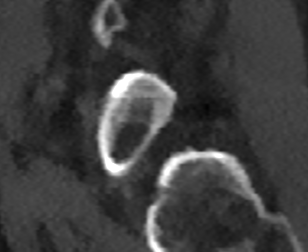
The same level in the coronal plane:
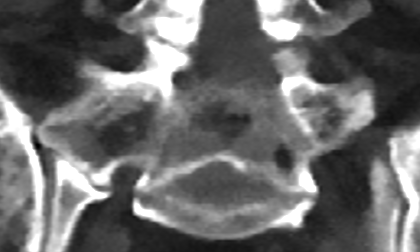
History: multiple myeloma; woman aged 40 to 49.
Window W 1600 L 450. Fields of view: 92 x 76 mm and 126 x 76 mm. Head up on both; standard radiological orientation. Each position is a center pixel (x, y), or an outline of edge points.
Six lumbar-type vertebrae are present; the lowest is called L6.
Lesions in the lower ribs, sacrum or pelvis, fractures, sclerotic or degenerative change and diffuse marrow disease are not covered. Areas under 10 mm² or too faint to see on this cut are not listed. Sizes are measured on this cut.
Sagittal and coronal CT close-ups of one vertebra, monoenergetic 40 keV image; non-contrast, dual-layer spectral CT.
The pictures show the lumbar spine.
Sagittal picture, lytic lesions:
- 1.2 x 0.7 cm focal lytic lesion, at center (130, 137).
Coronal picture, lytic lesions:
1.8 x 1.0 cm focal lytic lesion, at center (123, 129).
1.8 x 1.0 cm focal lytic lesion, at center (220, 119).
0.8 x 0.5 cm focal lytic lesion, at center (283, 157).
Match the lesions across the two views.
Sagittal center (130, 137) matches coronal center (123, 129); AP 9 mm, transverse 15 mm, craniocaudal 14 mm.